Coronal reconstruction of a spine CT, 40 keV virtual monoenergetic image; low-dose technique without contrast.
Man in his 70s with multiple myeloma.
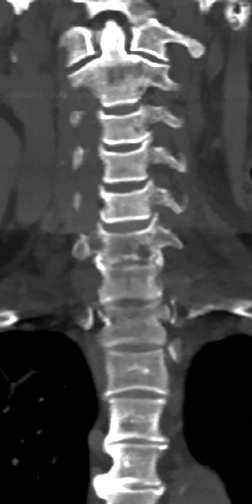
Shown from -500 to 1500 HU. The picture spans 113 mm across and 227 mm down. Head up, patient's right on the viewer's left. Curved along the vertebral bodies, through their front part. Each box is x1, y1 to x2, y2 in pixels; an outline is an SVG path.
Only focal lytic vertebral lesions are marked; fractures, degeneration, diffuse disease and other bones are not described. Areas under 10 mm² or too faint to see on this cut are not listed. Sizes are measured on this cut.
Vertebrae in view: C1 to T5.
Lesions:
| Label | Size on this cut | Position |
|---|---|---|
| focal lytic lesion | 6 by 4 mm | x1=105 y1=70 x2=115 y2=82 |
| focal lytic lesion | 6 by 5 mm | x1=137 y1=245 x2=147 y2=257 |
| focal lytic lesion | 6 by 4 mm | x1=121 y1=420 x2=132 y2=430 |